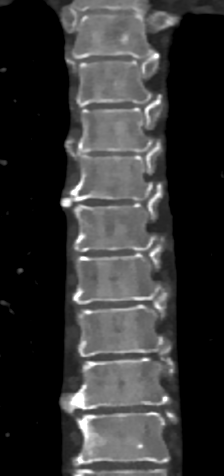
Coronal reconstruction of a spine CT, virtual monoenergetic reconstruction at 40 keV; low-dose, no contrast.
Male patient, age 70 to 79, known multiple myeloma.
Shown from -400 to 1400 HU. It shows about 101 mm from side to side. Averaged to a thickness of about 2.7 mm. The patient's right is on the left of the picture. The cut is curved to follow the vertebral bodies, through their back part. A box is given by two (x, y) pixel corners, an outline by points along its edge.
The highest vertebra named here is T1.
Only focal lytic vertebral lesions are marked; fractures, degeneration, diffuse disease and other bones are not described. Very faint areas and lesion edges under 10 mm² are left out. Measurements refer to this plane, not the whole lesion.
Vertebrae in view: T1 to T11.
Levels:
T1: (73, 0)-(147, 10); T2: (72, 10)-(150, 57); T3: (76, 61)-(151, 104); T4: (76, 108)-(151, 151); T5: (70, 155)-(150, 199); T6: (74, 204)-(152, 251); T7: (72, 255)-(156, 302); T8: (77, 305)-(163, 356); T9: (69, 357)-(167, 408); T10: (76, 413)-(170, 462); T11: (74, 469)-(167, 475)
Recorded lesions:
[{"label": "osteolytic lesion", "size": "6 mm", "location": "(84, 86)-(92, 98)"}]